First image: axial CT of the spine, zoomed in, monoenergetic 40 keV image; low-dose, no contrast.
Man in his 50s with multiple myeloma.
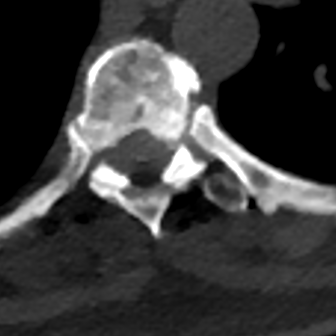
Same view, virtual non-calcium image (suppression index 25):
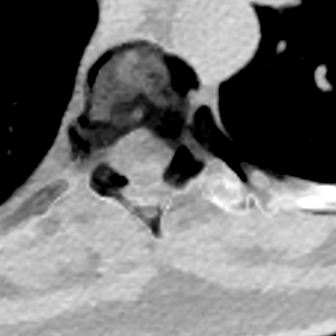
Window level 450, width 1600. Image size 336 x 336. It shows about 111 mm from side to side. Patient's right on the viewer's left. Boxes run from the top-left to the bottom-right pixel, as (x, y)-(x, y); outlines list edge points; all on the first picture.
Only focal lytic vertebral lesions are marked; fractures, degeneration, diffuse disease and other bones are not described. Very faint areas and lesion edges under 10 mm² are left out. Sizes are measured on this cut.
The slice lies in the thoracic spine.
Vertebra: (77, 40)-(198, 233).
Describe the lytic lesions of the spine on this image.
12 x 6 mm focal lytic lesion, outline (132, 49) (138, 56) (134, 63) (127, 65) (130, 81) (125, 83) (116, 71) (122, 67) (127, 59) (126, 55).
In all, one focal lytic lesion on this image.